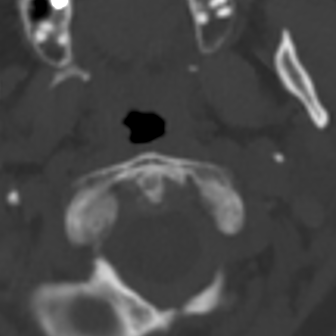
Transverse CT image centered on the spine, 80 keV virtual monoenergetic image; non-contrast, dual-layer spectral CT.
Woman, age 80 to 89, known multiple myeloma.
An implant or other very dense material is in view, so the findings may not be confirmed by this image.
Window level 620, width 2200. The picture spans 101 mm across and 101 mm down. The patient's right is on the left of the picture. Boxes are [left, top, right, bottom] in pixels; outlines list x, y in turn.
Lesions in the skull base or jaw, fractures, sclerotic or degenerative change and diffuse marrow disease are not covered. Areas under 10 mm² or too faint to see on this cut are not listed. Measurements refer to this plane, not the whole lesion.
Levels in the slice: C1 and C2.
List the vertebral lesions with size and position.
No lytic lesion was outlined on this cut.